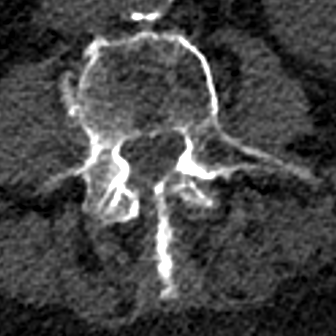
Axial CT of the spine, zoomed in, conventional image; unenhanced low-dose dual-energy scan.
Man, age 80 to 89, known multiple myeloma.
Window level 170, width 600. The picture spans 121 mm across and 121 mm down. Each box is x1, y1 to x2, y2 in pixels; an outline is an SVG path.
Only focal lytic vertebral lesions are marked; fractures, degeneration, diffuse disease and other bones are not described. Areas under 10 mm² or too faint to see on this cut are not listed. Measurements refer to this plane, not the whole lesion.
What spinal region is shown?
The slice lies in the lumbar spine.
Levels in the slice: L3 and L4.
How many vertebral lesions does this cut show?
One focal lytic lesion.
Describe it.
Focal lytic lesion, 20 mm, at x1=177 y1=54 x2=208 y2=106; attenuation near 0 HU.